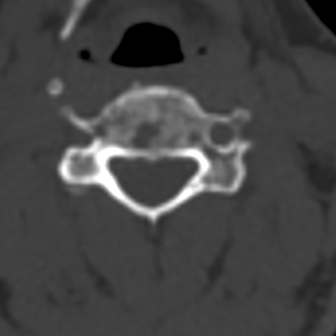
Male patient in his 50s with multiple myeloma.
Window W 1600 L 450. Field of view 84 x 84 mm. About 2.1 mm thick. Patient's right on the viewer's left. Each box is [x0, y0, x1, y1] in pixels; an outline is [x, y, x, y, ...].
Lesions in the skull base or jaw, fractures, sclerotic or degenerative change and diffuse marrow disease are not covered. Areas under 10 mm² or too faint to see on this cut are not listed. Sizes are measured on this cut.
Axial CT slice, enlarged on the vertebra, conventional image; low-dose, no contrast.
Region: cervical spine.
This is C4.
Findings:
8 x 5 mm osteolytic lesion, at [133, 123, 159, 148].
In all, one osteolytic lesion on this image.